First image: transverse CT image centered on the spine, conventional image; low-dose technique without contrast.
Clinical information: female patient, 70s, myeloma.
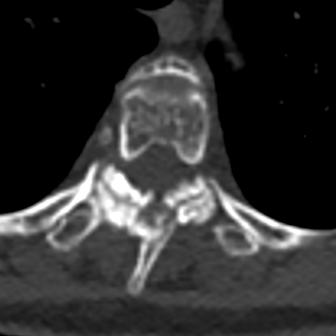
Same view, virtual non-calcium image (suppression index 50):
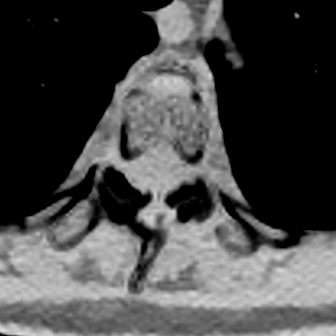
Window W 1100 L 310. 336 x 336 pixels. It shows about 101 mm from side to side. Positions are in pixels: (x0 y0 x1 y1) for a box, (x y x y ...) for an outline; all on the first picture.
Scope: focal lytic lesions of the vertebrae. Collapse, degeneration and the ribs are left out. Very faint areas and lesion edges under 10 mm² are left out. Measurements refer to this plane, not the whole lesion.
Region: thoracic spine.
Recorded lesions:
| Finding | Size | Location |
|---|---|---|
| lytic lesion | 0.5 x 0.3 cm | (131 134 146 146) |
| lytic lesion | 0.5 x 0.3 cm | (161 123 176 137) |